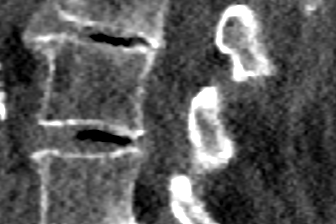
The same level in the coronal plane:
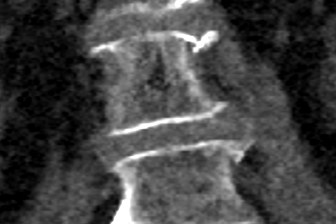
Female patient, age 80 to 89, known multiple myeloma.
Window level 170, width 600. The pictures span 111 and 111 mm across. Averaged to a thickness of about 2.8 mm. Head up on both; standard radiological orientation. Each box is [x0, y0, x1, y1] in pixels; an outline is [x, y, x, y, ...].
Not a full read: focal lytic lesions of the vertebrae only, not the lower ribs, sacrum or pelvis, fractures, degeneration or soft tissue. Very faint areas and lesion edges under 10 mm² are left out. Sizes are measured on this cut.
Sagittal and coronal CT close-ups of one vertebra, conventional reconstruction; low-dose technique without contrast.
The pictures show the lumbar spine.
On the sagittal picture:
[{"label": "focal lytic lesion", "size": "1.3 x 0.6 cm", "location": "[53, 54, 73, 91]"}]
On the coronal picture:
[{"label": "focal lytic lesion", "size": "1.2 x 0.7 cm", "location": "[148, 53, 169, 90]"},
{"label": "focal lytic lesion", "size": "1.2 x 0.5 cm", "location": "[178, 151, 211, 166]"}]
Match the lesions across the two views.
Sagittal [53, 54, 73, 91] matches coronal [148, 53, 169, 90]; AP 7 mm, transverse 7 mm, craniocaudal 12 mm.